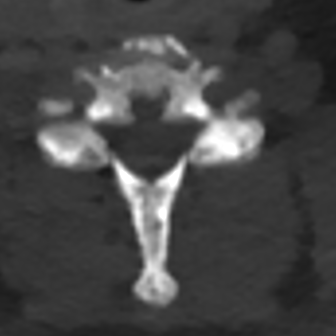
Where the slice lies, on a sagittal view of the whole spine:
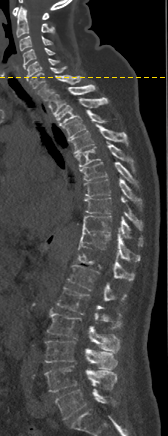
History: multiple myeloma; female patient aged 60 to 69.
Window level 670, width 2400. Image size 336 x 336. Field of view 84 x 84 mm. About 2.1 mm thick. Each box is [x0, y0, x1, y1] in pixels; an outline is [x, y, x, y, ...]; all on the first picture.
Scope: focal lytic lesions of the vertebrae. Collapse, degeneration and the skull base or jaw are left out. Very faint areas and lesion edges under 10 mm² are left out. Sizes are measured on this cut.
First image: spine CT, axial close-up, virtual monoenergetic reconstruction at 40 keV; low-dose, no contrast.
The slice cuts parts of C6 and C7.
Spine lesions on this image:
- Lytic lesion, 11 mm, at [131, 89, 169, 123].